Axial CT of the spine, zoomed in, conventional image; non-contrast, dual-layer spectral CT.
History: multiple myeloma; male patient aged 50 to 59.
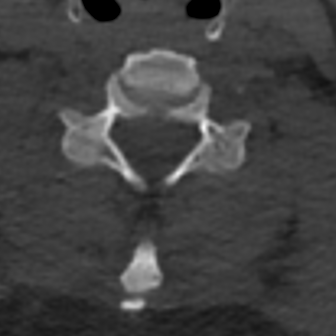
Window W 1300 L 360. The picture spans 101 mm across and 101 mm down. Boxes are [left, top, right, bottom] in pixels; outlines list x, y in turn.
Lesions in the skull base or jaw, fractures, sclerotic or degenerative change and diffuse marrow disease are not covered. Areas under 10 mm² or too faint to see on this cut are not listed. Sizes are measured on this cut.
Region: cervical spine.
The slice cuts parts of C5, C6 and C7.
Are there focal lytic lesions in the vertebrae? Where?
No focal lytic lesion is marked on this image.